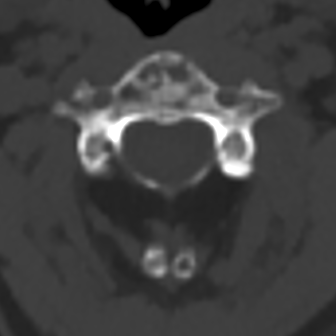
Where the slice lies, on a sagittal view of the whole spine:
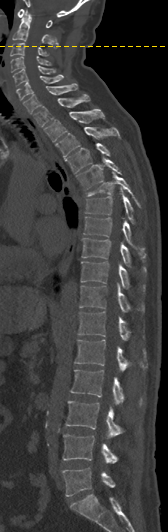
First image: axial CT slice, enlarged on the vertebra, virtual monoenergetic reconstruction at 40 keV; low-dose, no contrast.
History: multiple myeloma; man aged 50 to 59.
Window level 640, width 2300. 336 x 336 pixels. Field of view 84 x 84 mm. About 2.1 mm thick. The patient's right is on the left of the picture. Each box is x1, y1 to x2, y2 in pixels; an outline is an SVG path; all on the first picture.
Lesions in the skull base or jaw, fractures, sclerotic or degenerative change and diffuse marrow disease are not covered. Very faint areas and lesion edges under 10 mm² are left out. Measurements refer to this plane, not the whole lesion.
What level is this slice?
The slice cuts parts of C2 and C3.
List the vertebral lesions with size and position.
- 5 mm focal osteolytic lesion, at x1=121 y1=86 x2=139 y2=100.
- 6 mm focal osteolytic lesion, in 2 parts (size of the first), x1=165 y1=63 x2=186 y2=81 and x1=138 y1=64 x2=158 y2=77.